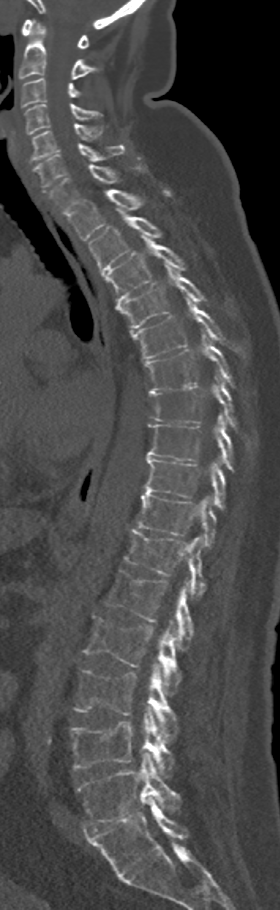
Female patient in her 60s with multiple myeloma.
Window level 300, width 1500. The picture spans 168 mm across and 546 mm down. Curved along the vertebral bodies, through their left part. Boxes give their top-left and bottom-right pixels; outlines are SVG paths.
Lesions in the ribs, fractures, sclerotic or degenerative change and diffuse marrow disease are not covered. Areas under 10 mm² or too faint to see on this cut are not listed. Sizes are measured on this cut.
Sagittal CT reformat of the spine, conventional image; low-dose, no contrast.
Levels shown: C1 to L5.
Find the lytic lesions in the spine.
- 9 x 4 mm lytic lesion, at x1=44 y1=165 x2=51 y2=178.
- 7 x 6 mm lytic lesion, at x1=64 y1=183 x2=74 y2=194.
- 13 x 9 mm lytic lesion, at x1=130 y1=303 x2=149 y2=318.
- 20 x 14 mm lytic lesion, at x1=160 y1=393 x2=182 y2=417.
- 9 x 4 mm lytic lesion, at x1=147 y1=507 x2=155 y2=520.
- 16 x 11 mm lytic lesion, at x1=78 y1=734 x2=98 y2=754.
- 13 x 9 mm lytic lesion, at x1=110 y1=735 x2=125 y2=756.
- 21 x 18 mm lytic lesion, outline M112 779H116V786L121 797L116 807L113 808V806L109 802V797L112 795V791H109L105 794L103 796V799H100L92 803V798L98 793L97 791H92V785H96L102 788Z.
- 9 x 6 mm lytic lesion, at x1=137 y1=838 x2=150 y2=848.